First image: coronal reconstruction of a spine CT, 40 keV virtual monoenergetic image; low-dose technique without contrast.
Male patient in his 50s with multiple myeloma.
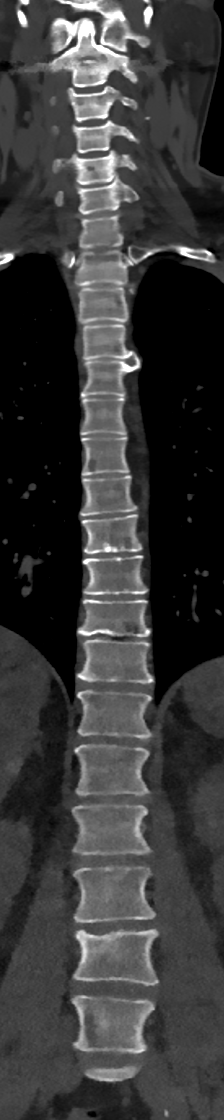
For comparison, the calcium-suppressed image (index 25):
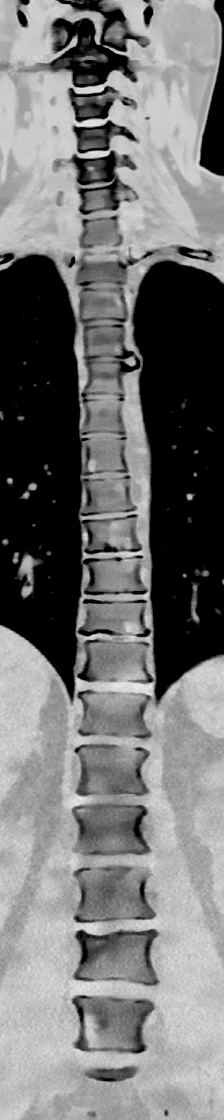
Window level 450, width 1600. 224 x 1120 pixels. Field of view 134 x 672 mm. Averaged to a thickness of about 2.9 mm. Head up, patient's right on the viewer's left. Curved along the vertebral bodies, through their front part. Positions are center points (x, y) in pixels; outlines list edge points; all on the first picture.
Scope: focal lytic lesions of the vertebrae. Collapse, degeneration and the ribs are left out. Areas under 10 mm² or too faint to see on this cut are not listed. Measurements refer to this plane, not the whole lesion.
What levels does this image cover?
Levels shown: C1 to L5.
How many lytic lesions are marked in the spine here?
Nine focal osteolytic lesions.
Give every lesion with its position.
- 1.0 x 0.4 cm focal osteolytic lesion, at center (87, 59).
- 0.4 x 0.3 cm focal osteolytic lesion, at center (90, 168).
- 1.9 x 0.8 cm focal osteolytic lesion, at center (101, 253).
- 0.5 x 0.3 cm focal osteolytic lesion, at center (117, 347).
- 0.8 x 0.5 cm focal osteolytic lesion, at center (91, 465).
- 0.7 x 0.4 cm focal osteolytic lesion, at center (114, 539).
- 0.7 x 0.4 cm focal osteolytic lesion, at center (127, 542).
- 0.9 x 0.5 cm focal osteolytic lesion, at center (132, 628).
- 2.0 x 0.8 cm focal osteolytic lesion, at center (91, 1029).